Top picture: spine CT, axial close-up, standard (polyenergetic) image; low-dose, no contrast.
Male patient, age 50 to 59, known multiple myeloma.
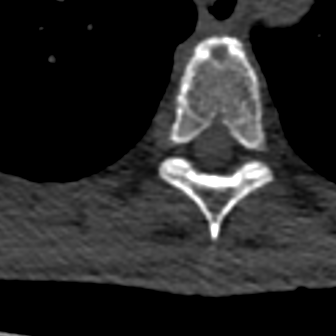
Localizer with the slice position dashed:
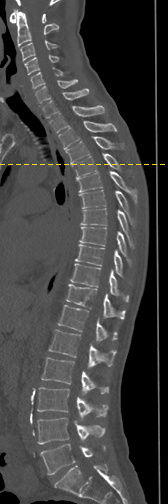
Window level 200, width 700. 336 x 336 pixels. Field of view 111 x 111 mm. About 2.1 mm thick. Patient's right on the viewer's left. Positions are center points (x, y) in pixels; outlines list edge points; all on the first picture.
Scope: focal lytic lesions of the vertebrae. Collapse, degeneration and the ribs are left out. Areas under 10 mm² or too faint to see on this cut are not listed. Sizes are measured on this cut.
This is T4.
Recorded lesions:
Lytic lesion, 5 by 4 mm, at center (218, 53).
Lytic lesion, 7 by 2 mm, at center (248, 97).